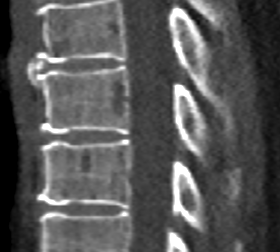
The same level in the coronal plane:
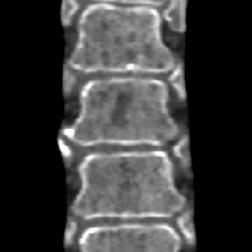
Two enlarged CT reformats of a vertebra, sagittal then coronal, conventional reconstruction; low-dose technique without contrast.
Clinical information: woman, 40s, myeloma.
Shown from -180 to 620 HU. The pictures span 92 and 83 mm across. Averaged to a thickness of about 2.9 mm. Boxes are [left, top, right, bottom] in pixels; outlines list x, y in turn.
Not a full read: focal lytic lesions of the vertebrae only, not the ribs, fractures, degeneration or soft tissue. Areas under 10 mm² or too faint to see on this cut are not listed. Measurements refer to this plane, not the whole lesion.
Region: thoracic spine.
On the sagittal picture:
| Label | Size on this cut | Position |
|---|---|---|
| osteolytic lesion | 10 by 4 mm | [114, 82, 127, 113] |
| osteolytic lesion | 6 by 3 mm | [81, 153, 89, 171] |
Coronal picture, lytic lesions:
| Finding | Size | Location |
|---|---|---|
| osteolytic lesion | 11 by 6 mm | [112, 93, 131, 125] |
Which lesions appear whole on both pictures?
Sagittal [114, 82, 127, 113] matches coronal [112, 93, 131, 125]; AP 4 mm, transverse 6 mm, craniocaudal 11 mm.